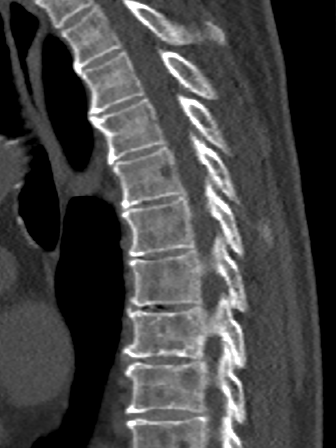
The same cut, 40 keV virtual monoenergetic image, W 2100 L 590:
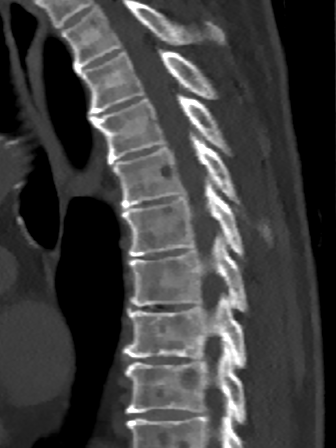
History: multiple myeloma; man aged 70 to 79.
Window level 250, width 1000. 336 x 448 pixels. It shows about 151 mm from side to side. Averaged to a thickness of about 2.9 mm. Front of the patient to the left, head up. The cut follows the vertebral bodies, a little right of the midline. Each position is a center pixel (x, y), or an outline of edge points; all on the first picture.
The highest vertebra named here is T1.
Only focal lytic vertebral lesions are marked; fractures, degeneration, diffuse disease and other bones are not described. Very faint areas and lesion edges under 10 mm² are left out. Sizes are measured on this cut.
Top picture: spine CT, sagittal reformat, conventional reconstruction; unenhanced low-dose dual-energy scan.
The image shows T1 to T10.
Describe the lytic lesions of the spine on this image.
- Lytic lesion, 7 x 4 mm, at center (165, 172).
- Lytic lesion, 9 x 8 mm, at center (189, 378); about 110 HU inside.
- Lytic lesion, 6 x 3 mm, at center (161, 438).
- Lytic lesion, partly visible, at center (183, 443).